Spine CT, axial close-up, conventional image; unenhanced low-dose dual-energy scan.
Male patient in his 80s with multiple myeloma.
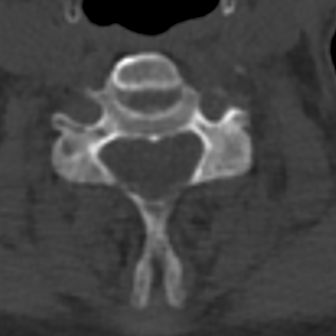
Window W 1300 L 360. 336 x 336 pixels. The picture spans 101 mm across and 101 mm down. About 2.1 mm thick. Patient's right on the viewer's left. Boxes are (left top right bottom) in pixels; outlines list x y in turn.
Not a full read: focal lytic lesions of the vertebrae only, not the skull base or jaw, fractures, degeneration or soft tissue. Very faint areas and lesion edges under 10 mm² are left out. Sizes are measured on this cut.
The slice lies in the cervical spine.
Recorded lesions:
No lytic lesion is recorded on this cut.